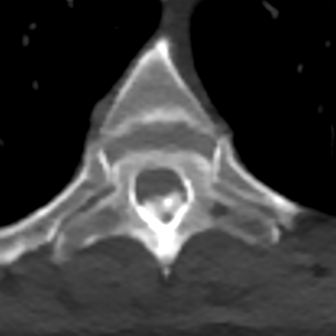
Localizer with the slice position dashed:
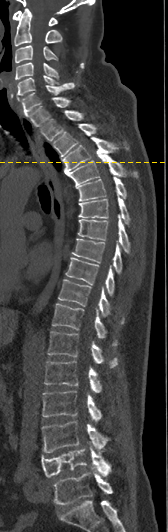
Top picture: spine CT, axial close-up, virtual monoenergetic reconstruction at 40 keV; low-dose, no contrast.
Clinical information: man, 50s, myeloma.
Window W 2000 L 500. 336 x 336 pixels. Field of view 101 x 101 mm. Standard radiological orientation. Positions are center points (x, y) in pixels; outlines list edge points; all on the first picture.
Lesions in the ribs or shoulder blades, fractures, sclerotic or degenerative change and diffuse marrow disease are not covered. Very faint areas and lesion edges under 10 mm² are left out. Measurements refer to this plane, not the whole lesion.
The slice cuts parts of T3 and T4.
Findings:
No lytic lesion was outlined on this cut.